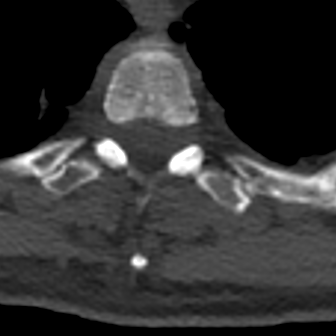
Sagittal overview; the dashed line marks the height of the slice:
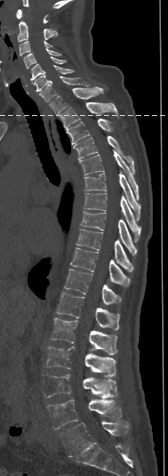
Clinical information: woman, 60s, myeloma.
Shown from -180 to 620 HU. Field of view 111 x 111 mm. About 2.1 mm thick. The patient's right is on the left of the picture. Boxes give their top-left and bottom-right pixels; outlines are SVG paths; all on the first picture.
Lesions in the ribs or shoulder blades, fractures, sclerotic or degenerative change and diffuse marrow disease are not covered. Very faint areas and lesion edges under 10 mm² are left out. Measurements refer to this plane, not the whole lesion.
First image: axial CT slice, enlarged on the vertebra, virtual monoenergetic reconstruction at 80 keV; non-contrast, dual-layer spectral CT.
Levels in the slice: T2 and T3.
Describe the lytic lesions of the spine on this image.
No focal lytic lesion is marked on this image.